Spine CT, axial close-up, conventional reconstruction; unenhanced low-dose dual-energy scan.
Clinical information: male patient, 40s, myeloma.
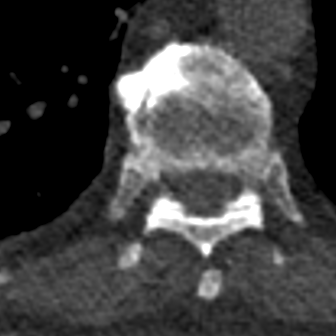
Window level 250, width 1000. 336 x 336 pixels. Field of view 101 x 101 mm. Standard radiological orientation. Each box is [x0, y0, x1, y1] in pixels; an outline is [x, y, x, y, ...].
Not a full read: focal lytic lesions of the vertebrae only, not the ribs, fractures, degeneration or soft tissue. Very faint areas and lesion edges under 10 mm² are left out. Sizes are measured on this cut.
Thoracic spine.
Lesions:
No focal lytic lesion is marked on this image.